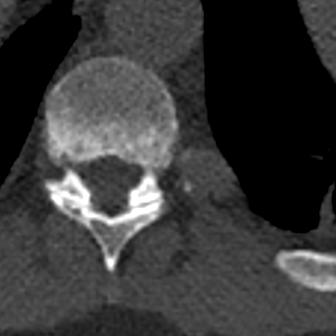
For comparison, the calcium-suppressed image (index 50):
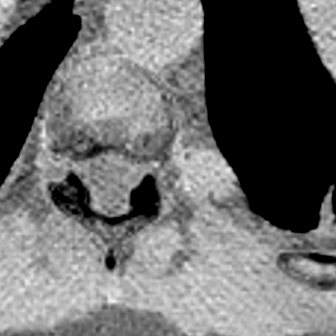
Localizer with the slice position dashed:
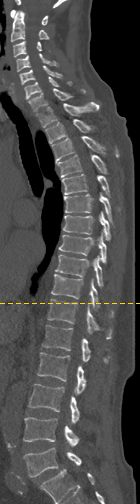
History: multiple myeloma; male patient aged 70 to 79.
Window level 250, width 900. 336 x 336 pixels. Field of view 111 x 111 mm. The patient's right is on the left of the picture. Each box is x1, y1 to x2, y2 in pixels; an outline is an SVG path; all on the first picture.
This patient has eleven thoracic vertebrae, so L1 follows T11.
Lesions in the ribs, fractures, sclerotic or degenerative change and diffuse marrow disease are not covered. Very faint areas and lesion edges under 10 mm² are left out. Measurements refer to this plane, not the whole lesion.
First image: axial CT slice, enlarged on the vertebra, 80 keV virtual monoenergetic image; non-contrast, dual-layer spectral CT.
Levels in the slice: T10 and T11.
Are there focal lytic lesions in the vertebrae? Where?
No lytic lesion is recorded on this cut.